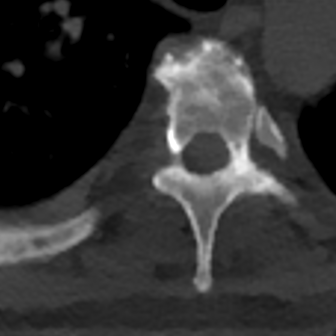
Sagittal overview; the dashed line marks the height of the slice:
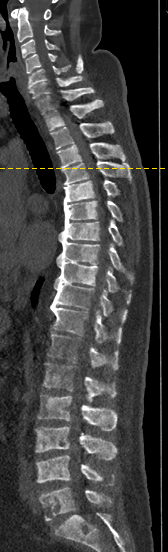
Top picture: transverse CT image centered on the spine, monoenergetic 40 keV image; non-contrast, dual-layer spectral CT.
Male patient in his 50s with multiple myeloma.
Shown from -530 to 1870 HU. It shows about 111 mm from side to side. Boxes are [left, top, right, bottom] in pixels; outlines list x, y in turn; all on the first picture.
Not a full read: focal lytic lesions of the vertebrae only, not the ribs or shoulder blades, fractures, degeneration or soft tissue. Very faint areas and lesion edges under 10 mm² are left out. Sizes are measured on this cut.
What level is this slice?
This is T4.
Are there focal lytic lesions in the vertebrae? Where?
No focal lytic lesion is marked on this image.